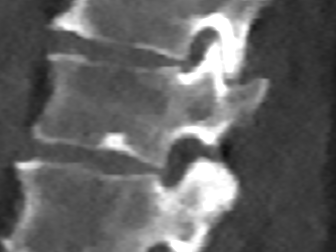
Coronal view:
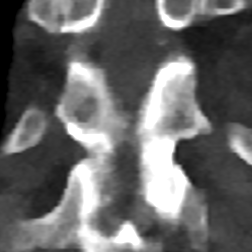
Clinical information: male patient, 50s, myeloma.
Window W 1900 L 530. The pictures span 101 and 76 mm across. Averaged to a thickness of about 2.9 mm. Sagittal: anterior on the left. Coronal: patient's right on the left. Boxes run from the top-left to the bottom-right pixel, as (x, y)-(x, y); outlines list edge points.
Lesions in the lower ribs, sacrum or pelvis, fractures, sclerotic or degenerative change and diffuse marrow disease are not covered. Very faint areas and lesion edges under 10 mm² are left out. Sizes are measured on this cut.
Spine CT, one level in sagittal and coronal reformats, monoenergetic 40 keV image; unenhanced low-dose dual-energy scan.
Region: thoracic and lumbar spine.
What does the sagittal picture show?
- Focal lytic lesion, 7 x 5 mm, at (188, 103)-(209, 120).
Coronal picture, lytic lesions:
- Focal lytic lesion, 8 x 4 mm, at (74, 99)-(96, 121).
- Focal lytic lesion, 5 x 3 mm, at (175, 112)-(184, 127).
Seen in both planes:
Sagittal (188, 103)-(209, 120) matches coronal (74, 99)-(96, 121); AP 6 mm, transverse 7 mm, craniocaudal 7 mm.